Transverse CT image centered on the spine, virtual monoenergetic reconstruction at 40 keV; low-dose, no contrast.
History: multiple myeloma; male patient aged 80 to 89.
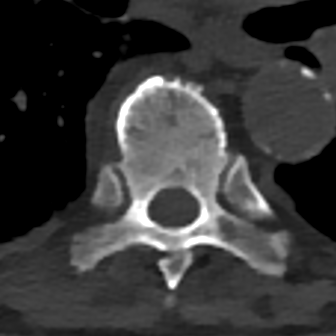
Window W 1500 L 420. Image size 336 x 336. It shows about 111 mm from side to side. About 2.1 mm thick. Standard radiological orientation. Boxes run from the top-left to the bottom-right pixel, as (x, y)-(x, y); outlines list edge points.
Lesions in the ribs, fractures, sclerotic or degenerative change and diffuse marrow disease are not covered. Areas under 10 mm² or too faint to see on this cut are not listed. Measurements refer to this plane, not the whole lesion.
The slice lies in the thoracic spine.
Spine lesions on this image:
No lytic lesion is recorded on this cut.